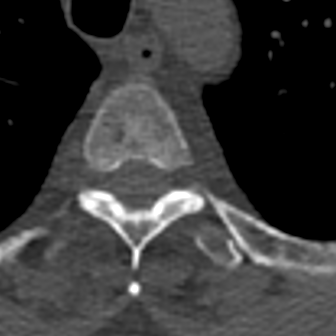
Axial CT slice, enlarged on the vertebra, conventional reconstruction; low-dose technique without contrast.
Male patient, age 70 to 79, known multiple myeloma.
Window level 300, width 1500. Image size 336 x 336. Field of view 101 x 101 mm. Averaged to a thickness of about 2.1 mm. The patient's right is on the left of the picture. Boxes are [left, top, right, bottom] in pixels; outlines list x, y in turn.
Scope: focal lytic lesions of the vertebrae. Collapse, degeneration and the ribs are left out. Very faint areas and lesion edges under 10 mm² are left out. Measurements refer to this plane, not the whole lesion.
Thoracic spine.
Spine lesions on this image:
No lytic lesion was outlined on this cut.